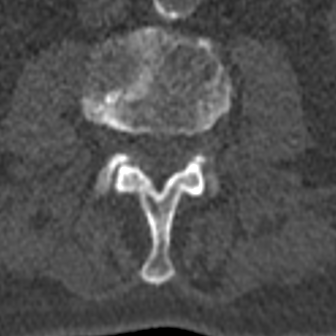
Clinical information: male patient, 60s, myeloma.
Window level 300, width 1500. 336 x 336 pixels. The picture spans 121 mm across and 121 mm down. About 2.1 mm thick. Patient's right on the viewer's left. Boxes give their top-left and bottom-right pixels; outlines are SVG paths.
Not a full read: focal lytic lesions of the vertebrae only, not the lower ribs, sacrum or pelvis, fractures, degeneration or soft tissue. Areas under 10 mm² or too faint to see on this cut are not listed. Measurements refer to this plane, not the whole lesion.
Axial CT slice, enlarged on the vertebra, conventional image; unenhanced low-dose dual-energy scan.
Region: lumbar spine.
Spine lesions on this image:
11 by 8 mm osteolytic lesion, in 2 parts (size of the first), x1=170 y1=45 x2=193 y2=73 and x1=202 y1=63 x2=212 y2=80.
Total: one osteolytic lesion.